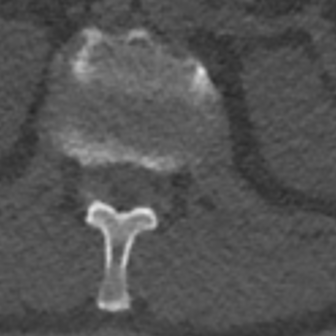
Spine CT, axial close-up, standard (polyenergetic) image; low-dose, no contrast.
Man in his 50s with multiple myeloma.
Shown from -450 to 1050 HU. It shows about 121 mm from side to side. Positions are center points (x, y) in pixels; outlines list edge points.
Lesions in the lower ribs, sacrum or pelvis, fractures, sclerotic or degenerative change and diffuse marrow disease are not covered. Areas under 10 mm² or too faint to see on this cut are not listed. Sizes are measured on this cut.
Region: lumbar spine.
Levels in the slice: L1 and L2.
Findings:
No lytic lesion was outlined on this cut.